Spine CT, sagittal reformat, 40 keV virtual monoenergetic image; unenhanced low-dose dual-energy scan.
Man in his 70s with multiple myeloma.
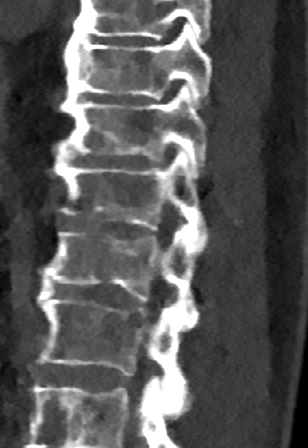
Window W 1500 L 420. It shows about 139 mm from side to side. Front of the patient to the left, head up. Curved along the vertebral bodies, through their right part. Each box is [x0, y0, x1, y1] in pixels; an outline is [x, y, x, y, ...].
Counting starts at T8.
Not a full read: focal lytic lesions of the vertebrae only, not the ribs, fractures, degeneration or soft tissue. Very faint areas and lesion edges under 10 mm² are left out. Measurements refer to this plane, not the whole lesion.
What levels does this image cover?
The image shows T8 to L2.
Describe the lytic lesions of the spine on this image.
- Focal osteolytic lesion, 4 mm, at [116, 6, 124, 14].
- Focal osteolytic lesion, partly visible, at [136, 0, 176, 25].
- Focal osteolytic lesion, 10 mm, seen as 2 separate areas, of which the first was measured, [134, 52, 150, 72] and [154, 75, 163, 88].
- Focal osteolytic lesion, 8 mm, at [86, 132, 102, 149].
- Focal osteolytic lesion, 12 mm, at [127, 111, 152, 132].
- Focal osteolytic lesion, 11 mm, at [73, 195, 94, 212].
- Focal osteolytic lesion, 8 mm, at [127, 309, 139, 325].
- Focal osteolytic lesion, 21 mm, at [37, 399, 66, 444].
- Focal osteolytic lesion, 6 mm, seen as 2 separate areas, of which the first was measured, [84, 398, 96, 410] and [96, 406, 107, 422].